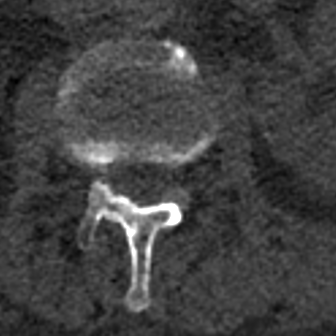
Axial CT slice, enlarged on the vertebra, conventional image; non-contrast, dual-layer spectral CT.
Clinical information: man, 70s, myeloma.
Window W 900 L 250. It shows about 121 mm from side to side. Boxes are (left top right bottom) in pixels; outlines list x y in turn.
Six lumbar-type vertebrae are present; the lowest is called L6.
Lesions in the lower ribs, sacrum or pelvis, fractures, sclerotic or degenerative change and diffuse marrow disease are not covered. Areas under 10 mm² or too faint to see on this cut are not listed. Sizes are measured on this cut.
Lumbar spine.
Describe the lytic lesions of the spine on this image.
No focal lytic lesion is marked on this image.